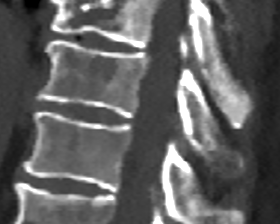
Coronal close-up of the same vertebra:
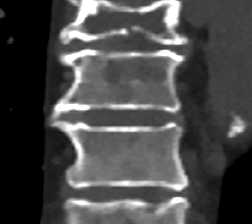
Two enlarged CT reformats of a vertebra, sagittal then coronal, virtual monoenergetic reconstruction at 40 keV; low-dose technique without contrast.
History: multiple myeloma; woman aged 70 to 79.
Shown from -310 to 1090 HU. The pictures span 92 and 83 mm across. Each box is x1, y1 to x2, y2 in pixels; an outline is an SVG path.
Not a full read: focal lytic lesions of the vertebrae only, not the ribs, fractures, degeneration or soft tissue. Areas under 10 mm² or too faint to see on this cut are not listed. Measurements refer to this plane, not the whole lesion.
Thoracic spine.
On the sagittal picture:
[{"label": "focal osteolytic lesion", "size": "partly shown", "location": "outline M74 0H83L79 5L83 12L99 7L110 9L116 0H123L115 15L117 29L106 30L92 24H82L77 28L69 26L68 22L74 16Z"},
{"label": "focal osteolytic lesion", "size": "6 x 3 mm", "location": "x1=65 y1=50 x2=76 y2=68"},
{"label": "focal osteolytic lesion", "size": "10 x 8 mm", "location": "outline M96 56L102 62L105 58L114 59L117 67L109 80L104 79L102 72L92 77L89 76V63Z"}]
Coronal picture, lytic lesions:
[{"label": "focal osteolytic lesion", "size": "30 x 9 mm", "location": "outline M100 10L107 13L136 12L140 15L161 10L163 26L172 36L168 38L165 33L145 30L138 24L130 27H112L98 33L82 31L81 24L84 20Z"},
{"label": "focal osteolytic lesion", "size": "21 x 9 mm", "location": "outline M136 57L151 60L153 67H159L165 72V78L157 82L153 74L143 81L128 75L113 83L103 77L102 71L109 61L131 60Z"}]
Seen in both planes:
The lesion at x1=89 y1=56 x2=117 y2=80 (sagittal) is the one at x1=102 y1=57 x2=166 y2=83 (coronal): 9 mm front to back, 21 mm side to side, 9 mm tall.